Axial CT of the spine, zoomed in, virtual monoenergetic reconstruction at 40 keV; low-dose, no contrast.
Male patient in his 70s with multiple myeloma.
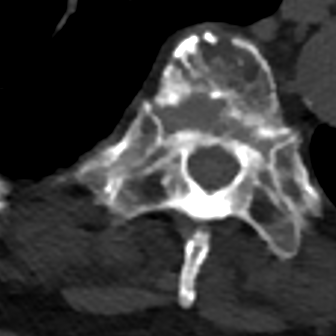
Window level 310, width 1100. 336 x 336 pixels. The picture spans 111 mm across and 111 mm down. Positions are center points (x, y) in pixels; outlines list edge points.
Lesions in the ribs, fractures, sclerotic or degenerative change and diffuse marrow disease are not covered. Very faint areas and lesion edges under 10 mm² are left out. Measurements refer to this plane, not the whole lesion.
The slice lies in the thoracic spine.
Recorded lesions:
22 by 12 mm osteolytic lesion, outline (222, 39) (228, 40) (236, 48) (254, 57) (259, 68) (257, 76) (251, 82) (241, 80) (237, 86) (232, 84) (233, 81) (240, 79) (235, 73) (235, 67) (244, 63) (240, 57) (232, 62) (227, 62) (221, 56) (216, 56) (209, 62) (203, 59) (200, 43) (208, 42) (215, 45). Osteolytic lesion, 8 by 5 mm, at center (261, 211).
Summary: two osteolytic lesions. The largest measures 22 by 12 mm.